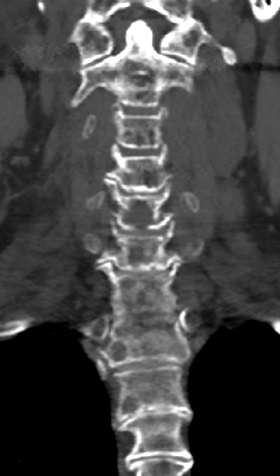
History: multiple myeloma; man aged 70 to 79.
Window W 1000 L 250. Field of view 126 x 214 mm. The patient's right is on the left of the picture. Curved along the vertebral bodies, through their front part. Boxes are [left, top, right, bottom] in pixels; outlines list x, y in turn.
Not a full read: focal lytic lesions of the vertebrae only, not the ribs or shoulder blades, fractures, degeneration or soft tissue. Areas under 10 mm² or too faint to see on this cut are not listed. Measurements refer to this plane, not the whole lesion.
Spine CT, coronal reformat, standard (polyenergetic) image; low-dose technique without contrast.
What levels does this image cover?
Levels shown: C1 to T4.
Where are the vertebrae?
C1: [72, 14, 236, 64]; C2: [72, 20, 194, 106]; C3: [85, 104, 168, 148]; C4: [106, 145, 166, 191]; C5: [87, 180, 197, 229]; C6: [85, 223, 201, 269]; C7: [98, 262, 179, 314]; T1: [102, 316, 190, 366]; T2: [115, 366, 188, 420]; T3: [124, 411, 190, 460]; T4: [129, 459, 190, 475]
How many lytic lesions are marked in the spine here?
14 lytic lesions.
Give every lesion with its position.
Lytic lesion, 6 mm, at [104, 71, 116, 77].
Lytic lesion, 16 mm, at [124, 60, 154, 86]; about 80 HU inside.
Lytic lesion, 5 mm, at [167, 71, 177, 77].
Lytic lesion, 6 mm, seen as 2 separate areas, of which the first was measured, [148, 130, 153, 142] and [137, 135, 143, 143].
Lytic lesion, 10 mm, at [141, 169, 157, 185]; about 20 HU inside.
Lytic lesion, 14 mm, at [126, 200, 152, 228]; about 50 HU inside.
Lytic lesion, 8 mm, at [128, 246, 142, 261].
Lytic lesion, 8 mm, seen as 2 separate areas, of which the first was measured, [136, 291, 150, 304] and [146, 283, 155, 290].
Lytic lesion, 8 mm, at [111, 341, 125, 359]; about 70 HU inside.
Lytic lesion, 18 mm, at [137, 322, 174, 335]; about 40 HU inside.
Lytic lesion, 6 mm, at [141, 344, 150, 354].
Lytic lesion, 8 mm, seen as 2 separate areas, of which the first was measured, [122, 396, 136, 412] and [139, 392, 155, 402].
Lytic lesion, 8 mm, at [154, 440, 170, 447].
Lytic lesion, partly visible, at [152, 461, 168, 475]; about 50 HU inside.